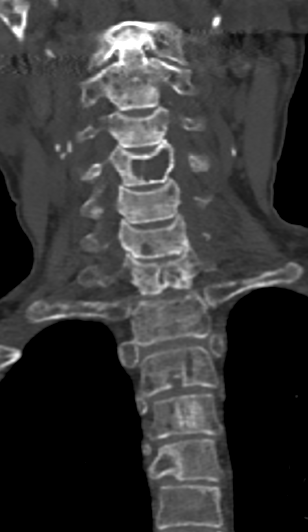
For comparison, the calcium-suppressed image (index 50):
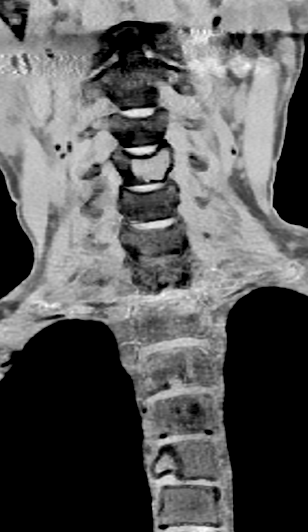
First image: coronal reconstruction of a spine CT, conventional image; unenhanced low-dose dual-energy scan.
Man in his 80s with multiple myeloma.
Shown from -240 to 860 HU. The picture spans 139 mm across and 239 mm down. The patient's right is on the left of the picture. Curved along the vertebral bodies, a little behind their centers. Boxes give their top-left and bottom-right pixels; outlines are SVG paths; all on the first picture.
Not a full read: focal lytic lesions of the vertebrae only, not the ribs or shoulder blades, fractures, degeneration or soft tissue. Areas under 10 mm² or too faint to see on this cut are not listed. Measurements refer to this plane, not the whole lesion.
The image shows C1 to T5.
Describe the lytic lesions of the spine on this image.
19 mm osteolytic lesion, at x1=132 y1=150 x2=168 y2=180. 5 mm osteolytic lesion, at x1=141 y1=243 x2=151 y2=253. Osteolytic lesion, 7 mm, at x1=121 y1=266 x2=131 y2=280. 6 mm osteolytic lesion, at x1=169 y1=273 x2=179 y2=280. 6 mm osteolytic lesion, at x1=145 y1=377 x2=153 y2=389. Osteolytic lesion, 11 mm, at x1=186 y1=352 x2=192 y2=376. 9 mm osteolytic lesion, at x1=155 y1=457 x2=172 y2=472.
Total: seven osteolytic lesions. The largest measures 19 mm.